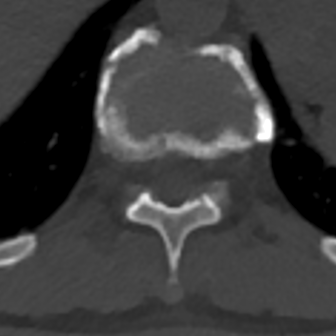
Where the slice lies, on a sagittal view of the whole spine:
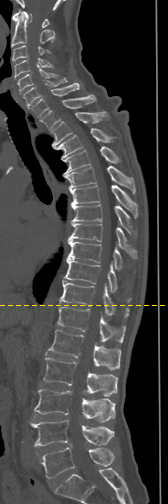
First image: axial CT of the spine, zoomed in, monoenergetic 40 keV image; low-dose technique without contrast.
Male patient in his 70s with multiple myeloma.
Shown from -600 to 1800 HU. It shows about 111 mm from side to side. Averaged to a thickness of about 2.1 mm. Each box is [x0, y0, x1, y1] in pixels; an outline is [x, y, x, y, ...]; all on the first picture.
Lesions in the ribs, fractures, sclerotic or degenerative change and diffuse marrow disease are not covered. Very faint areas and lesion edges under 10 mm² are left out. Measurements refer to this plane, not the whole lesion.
Levels in the slice: T11 and T12.
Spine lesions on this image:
No focal lytic lesion is marked on this image.